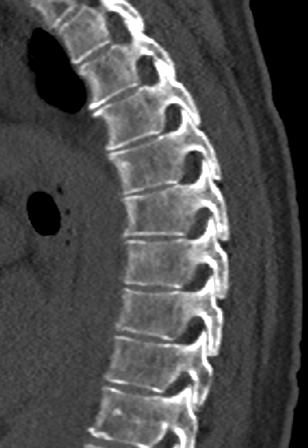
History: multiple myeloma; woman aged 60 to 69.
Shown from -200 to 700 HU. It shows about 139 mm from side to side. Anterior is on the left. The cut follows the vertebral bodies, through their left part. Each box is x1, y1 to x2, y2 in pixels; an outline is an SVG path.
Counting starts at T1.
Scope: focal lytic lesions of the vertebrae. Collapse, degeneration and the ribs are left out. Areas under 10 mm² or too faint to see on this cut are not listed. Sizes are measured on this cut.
Sagittal reconstruction of a spine CT, standard (polyenergetic) image; unenhanced low-dose dual-energy scan.
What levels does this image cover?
Levels shown: T1 to T10.
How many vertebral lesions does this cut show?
Four osteolytic lesions.
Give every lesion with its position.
- 7 x 6 mm osteolytic lesion, at x1=53 y1=1 x2=67 y2=15.
- 10 x 6 mm osteolytic lesion, at x1=96 y1=64 x2=112 y2=82.
- 6 x 4 mm osteolytic lesion, in 2 parts (size of the first), x1=137 y1=201 x2=145 y2=214 and x1=137 y1=221 x2=143 y2=231.
- 4 x 3 mm osteolytic lesion, at x1=146 y1=355 x2=155 y2=363.